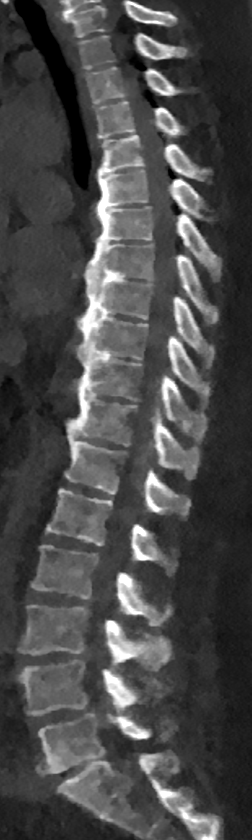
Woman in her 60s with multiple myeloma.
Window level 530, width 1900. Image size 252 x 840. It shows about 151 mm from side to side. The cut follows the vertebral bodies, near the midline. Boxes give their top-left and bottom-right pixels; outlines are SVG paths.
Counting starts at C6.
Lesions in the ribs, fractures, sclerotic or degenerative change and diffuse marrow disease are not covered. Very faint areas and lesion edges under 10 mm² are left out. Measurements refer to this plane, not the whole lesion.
Sagittal CT reformat of the spine, virtual monoenergetic reconstruction at 40 keV; non-contrast, dual-layer spectral CT.
The image shows C6 to L5.
Vertebrae:
C6: x1=61 y1=0 x2=100 y2=16
C7: x1=65 y1=0 x2=177 y2=37
T1: x1=79 y1=34 x2=186 y2=69
T2: x1=87 y1=67 x2=177 y2=103
T3: x1=95 y1=101 x2=180 y2=137
T4: x1=98 y1=135 x2=210 y2=180
T5: x1=97 y1=170 x2=205 y2=218
T6: x1=97 y1=207 x2=221 y2=280
T7: x1=85 y1=244 x2=217 y2=325
T8: x1=83 y1=274 x2=213 y2=366
T9: x1=77 y1=316 x2=210 y2=404
T10: x1=77 y1=349 x2=206 y2=440
T11: x1=67 y1=386 x2=198 y2=478
T12: x1=64 y1=437 x2=190 y2=519
L1: x1=45 y1=489 x2=177 y2=575
L2: x1=32 y1=545 x2=171 y2=625
L3: x1=19 y1=605 x2=171 y2=670
L4: x1=19 y1=660 x2=161 y2=713
L5: x1=38 y1=713 x2=172 y2=772
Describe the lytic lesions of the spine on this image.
1.0 x 0.8 cm focal osteolytic lesion, at x1=92 y1=12 x2=105 y2=25. Focal osteolytic lesion, 0.8 x 0.5 cm, at x1=126 y1=413 x2=133 y2=424. 0.7 x 0.5 cm focal osteolytic lesion, at x1=82 y1=506 x2=90 y2=514. Focal osteolytic lesion, 1.0 x 0.7 cm, at x1=45 y1=551 x2=59 y2=562.
Total: four focal osteolytic lesions.